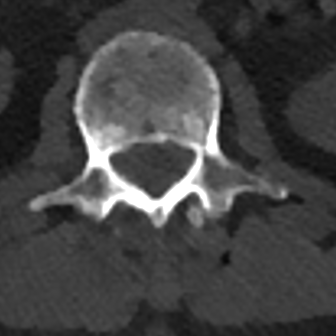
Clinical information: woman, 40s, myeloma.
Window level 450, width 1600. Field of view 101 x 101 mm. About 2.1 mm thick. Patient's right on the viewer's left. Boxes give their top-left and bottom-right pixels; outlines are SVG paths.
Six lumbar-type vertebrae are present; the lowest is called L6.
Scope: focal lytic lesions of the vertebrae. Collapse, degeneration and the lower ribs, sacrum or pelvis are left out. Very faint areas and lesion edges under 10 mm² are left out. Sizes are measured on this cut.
Axial CT slice, enlarged on the vertebra, virtual monoenergetic reconstruction at 40 keV; low-dose, no contrast.
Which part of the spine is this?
Region: lumbar spine.
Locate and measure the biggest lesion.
Focal lytic lesion, 7 x 6 mm, at x1=96 y1=78 x2=116 y2=96.
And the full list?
- Focal lytic lesion, 7 x 6 mm, at x1=96 y1=78 x2=116 y2=96.
- Focal lytic lesion, 4 x 3 mm, at x1=142 y1=120 x2=153 y2=132.